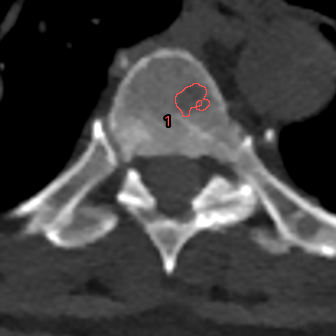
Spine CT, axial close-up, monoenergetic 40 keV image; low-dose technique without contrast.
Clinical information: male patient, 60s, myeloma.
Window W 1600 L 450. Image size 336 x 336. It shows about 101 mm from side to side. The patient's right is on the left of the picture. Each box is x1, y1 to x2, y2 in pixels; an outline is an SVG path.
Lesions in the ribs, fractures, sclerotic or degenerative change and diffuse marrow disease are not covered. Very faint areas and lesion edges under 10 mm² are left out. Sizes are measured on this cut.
The slice lies in the thoracic spine.
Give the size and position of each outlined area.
1. 10 x 8 mm osteolytic lesion, at x1=176 y1=84 x2=208 y2=115.